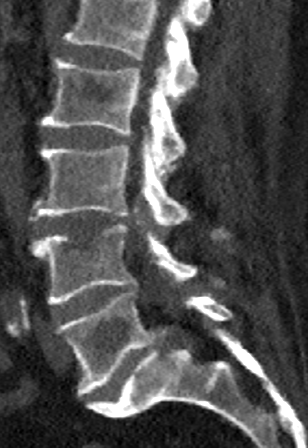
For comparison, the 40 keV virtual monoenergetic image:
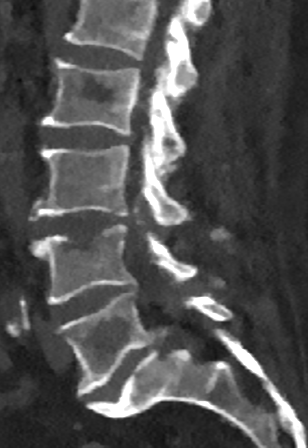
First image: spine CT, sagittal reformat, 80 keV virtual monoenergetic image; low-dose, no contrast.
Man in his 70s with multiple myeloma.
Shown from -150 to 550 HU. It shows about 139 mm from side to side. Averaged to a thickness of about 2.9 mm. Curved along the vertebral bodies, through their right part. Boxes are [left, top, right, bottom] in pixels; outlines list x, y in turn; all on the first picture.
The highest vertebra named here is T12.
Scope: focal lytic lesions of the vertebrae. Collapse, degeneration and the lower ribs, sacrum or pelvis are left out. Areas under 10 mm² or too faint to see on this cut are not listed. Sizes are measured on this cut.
The image shows T12 to L5.
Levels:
T12: [187, 0, 209, 26]; L1: [65, 0, 196, 97]; L2: [41, 60, 183, 174]; L3: [31, 138, 225, 237]; L4: [32, 209, 196, 303]; L5: [57, 293, 231, 393]
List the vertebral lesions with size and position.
Focal osteolytic lesion, 15 x 10 mm, outline [86, 76, 92, 76, 98, 84, 107, 89, 111, 89, 112, 92, 110, 97, 107, 100, 98, 102, 95, 99, 88, 99, 83, 96, 82, 89, 85, 84]. Focal osteolytic lesion, 12 x 3 mm, at [62, 243, 89, 250]. 22 x 15 mm focal osteolytic lesion, outline [113, 317, 122, 317, 129, 322, 131, 325, 127, 332, 129, 340, 124, 342, 115, 353, 107, 353, 105, 360, 98, 360, 97, 350, 92, 343, 87, 342, 87, 339, 101, 321, 109, 321].
In all, three focal osteolytic lesions on this image. Largest: 22 x 15 mm.